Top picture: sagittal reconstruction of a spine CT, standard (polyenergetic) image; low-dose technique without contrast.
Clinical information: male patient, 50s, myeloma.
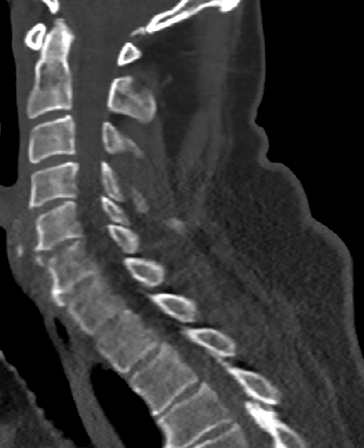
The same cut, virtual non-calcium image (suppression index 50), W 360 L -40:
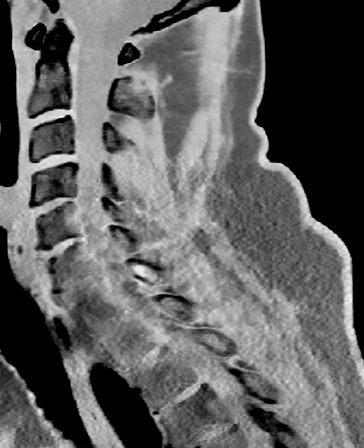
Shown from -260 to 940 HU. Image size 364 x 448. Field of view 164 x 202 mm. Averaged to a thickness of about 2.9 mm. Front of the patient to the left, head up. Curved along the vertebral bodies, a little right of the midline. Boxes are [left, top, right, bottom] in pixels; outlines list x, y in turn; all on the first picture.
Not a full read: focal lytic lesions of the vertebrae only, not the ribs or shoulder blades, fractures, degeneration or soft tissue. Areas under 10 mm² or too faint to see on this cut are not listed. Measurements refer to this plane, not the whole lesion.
Levels shown: C1 to T4.
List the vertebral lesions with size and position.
0.4 x 0.3 cm focal lytic lesion, at [208, 400, 216, 407].
Summary: one focal lytic lesion.